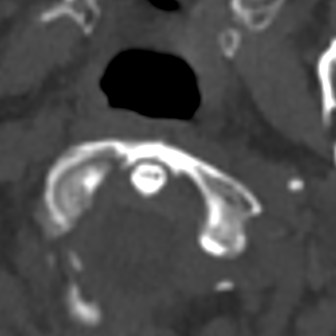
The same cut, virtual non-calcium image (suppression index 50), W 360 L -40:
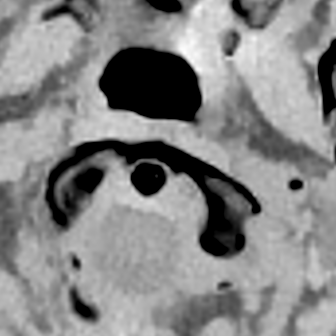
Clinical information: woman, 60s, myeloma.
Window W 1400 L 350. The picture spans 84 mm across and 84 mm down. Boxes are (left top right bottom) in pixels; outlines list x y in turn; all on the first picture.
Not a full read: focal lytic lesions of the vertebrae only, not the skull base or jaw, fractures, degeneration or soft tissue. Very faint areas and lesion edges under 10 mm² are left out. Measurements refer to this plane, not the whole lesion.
Top picture: axial CT slice, enlarged on the vertebra, conventional image; non-contrast, dual-layer spectral CT.
The slice cuts parts of C1 and C2.
The vertebra's cross-section is at (38 138 259 289).
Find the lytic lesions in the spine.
No lytic lesion was outlined on this cut.